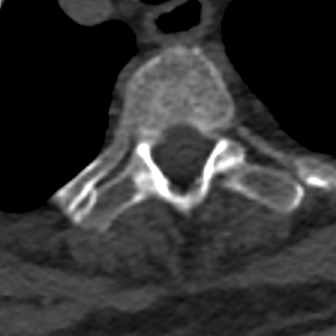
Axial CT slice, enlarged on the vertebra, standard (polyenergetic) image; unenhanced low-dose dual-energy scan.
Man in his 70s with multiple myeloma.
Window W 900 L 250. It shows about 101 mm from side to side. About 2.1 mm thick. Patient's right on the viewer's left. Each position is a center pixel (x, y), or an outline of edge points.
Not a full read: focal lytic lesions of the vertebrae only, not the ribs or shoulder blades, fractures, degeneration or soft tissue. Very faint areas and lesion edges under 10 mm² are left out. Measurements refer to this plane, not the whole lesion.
Region: thoracic spine.
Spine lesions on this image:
No lytic lesion is recorded on this cut.